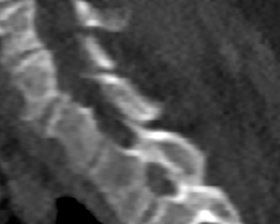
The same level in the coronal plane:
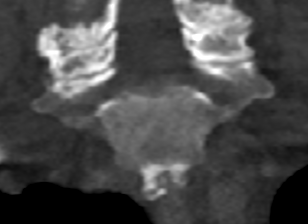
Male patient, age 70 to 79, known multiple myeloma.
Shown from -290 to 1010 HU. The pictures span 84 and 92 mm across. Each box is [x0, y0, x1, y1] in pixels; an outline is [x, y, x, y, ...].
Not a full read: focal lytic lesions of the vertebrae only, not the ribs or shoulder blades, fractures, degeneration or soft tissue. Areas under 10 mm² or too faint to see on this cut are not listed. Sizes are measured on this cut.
Sagittal and coronal CT close-ups of one vertebra, conventional reconstruction; unenhanced low-dose dual-energy scan.
The pictures show the cervical and thoracic spine.
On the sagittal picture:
No lytic lesion is recorded on this cut.
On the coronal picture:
No focal lytic lesion is marked on this image.